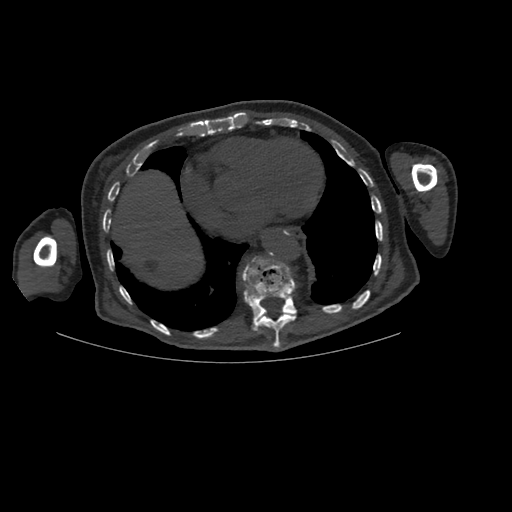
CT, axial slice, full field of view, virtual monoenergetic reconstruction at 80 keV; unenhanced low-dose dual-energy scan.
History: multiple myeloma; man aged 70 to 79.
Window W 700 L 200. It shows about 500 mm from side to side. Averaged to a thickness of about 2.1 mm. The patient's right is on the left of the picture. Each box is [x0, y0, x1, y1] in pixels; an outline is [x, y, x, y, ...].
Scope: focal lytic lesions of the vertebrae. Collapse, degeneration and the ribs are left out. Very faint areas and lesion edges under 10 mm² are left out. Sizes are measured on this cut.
The slice lies in the thoracic spine.
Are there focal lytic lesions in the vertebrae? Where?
Focal osteolytic lesion, 2.2 x 0.9 cm, at [281, 263, 290, 285].
Total: one focal osteolytic lesion.